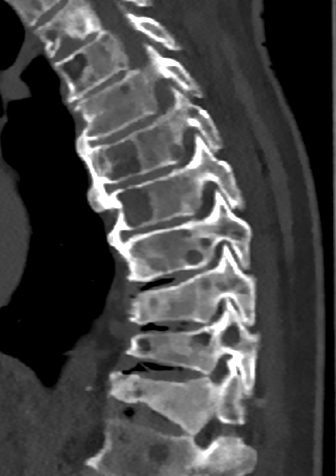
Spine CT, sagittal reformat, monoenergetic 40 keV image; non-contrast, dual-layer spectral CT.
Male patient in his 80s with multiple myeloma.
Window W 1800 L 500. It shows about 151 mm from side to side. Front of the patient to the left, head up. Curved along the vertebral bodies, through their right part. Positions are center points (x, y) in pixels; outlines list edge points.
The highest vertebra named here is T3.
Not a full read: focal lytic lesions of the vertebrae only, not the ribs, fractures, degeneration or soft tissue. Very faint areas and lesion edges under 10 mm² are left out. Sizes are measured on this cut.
Vertebrae in view: T3 to L1.
Lesions:
Osteolytic lesion, 5 x 5 mm, at center (51, 35). Osteolytic lesion, 14 x 10 mm, at center (74, 67). Osteolytic lesion, 19 x 14 mm, at center (123, 159). 6 x 5 mm osteolytic lesion, at center (175, 151). 18 x 14 mm osteolytic lesion, at center (135, 207). Osteolytic lesion, 8 x 6 mm, at center (193, 256). Osteolytic lesion, 9 x 6 mm, in 2 parts (size of the first), center (200, 338) and center (144, 345). Osteolytic lesion, 8 x 6 mm, at center (231, 333). Osteolytic lesion, 10 x 9 mm, at center (158, 453).
In all, nine osteolytic lesions on this image.